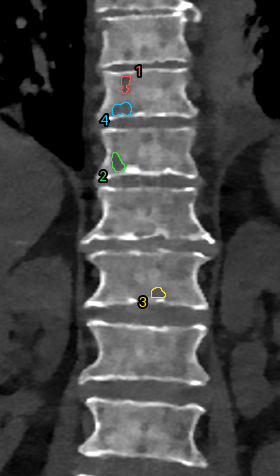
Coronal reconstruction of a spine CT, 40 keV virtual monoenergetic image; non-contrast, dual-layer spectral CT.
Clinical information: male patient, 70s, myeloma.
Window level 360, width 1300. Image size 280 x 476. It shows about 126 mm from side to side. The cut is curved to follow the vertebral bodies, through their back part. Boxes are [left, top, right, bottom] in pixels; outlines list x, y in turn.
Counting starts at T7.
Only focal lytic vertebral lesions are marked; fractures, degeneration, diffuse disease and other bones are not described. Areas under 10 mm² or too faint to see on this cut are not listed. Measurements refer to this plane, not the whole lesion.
Vertebrae in view: T7 to L2.
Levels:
T7: [96, 0, 190, 11]; T8: [98, 14, 190, 66]; T9: [96, 69, 196, 119]; T10: [98, 127, 196, 178]; T11: [81, 186, 214, 242]; T12: [85, 249, 207, 308]; L1: [79, 320, 207, 385]; L2: [79, 398, 205, 465]
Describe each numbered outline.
1. 8 x 3 mm lytic lesion, at [122, 77, 129, 92].
2. 8 x 4 mm lytic lesion, at [112, 153, 123, 170].
3. 6 x 4 mm lytic lesion, at [152, 288, 164, 296].
4. 8 x 5 mm lytic lesion, at [113, 103, 130, 114].